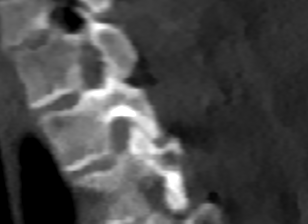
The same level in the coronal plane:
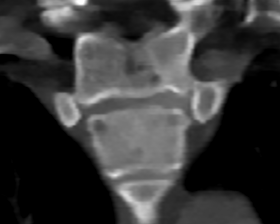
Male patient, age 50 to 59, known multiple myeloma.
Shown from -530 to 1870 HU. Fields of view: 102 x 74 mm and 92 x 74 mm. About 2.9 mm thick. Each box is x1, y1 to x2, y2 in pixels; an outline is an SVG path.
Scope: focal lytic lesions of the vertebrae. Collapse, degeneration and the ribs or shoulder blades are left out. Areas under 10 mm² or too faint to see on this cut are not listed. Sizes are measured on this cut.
Sagittal and coronal CT close-ups of one vertebra, monoenergetic 40 keV image; low-dose, no contrast.
Region: cervical and thoracic spine.
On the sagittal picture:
- Osteolytic lesion, 4 x 3 mm, at x1=52 y1=116 x2=63 y2=127.
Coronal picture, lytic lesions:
Osteolytic lesion, 5 x 4 mm, at x1=94 y1=120 x2=107 y2=133.
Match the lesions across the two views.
The lesion at x1=52 y1=116 x2=63 y2=127 (sagittal) is the one at x1=94 y1=120 x2=107 y2=133 (coronal): 4 mm front to back, 4 mm side to side, 4 mm tall.